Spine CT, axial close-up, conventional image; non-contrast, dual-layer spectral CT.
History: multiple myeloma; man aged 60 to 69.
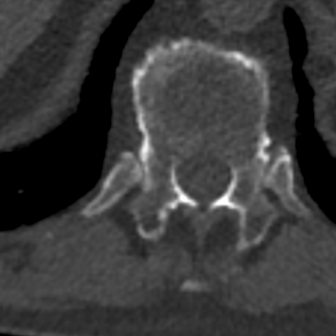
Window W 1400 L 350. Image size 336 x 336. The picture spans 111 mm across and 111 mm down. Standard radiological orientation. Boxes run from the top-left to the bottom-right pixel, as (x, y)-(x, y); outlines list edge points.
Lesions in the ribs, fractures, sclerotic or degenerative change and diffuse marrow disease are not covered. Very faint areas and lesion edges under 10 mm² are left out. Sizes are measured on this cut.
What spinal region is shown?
Region: thoracic spine.
Vertebra: (130, 40)-(276, 249).
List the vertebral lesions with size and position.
38 mm lytic lesion, outline (211, 61) (226, 65) (229, 77) (233, 72) (241, 76) (242, 85) (258, 94) (259, 121) (250, 134) (251, 154) (244, 159) (243, 150) (249, 146) (247, 126) (244, 135) (241, 129) (235, 131) (232, 142) (223, 148) (220, 138) (217, 147) (205, 141) (205, 126) (202, 132) (190, 120) (187, 123) (184, 107) (174, 115) (173, 129) (166, 126) (167, 116) (160, 114) (166, 79) (177, 77) (193, 64) (202, 68).